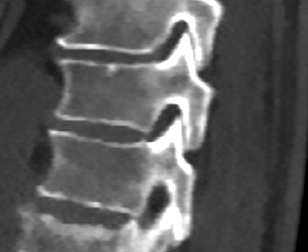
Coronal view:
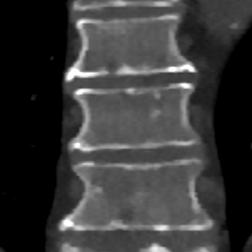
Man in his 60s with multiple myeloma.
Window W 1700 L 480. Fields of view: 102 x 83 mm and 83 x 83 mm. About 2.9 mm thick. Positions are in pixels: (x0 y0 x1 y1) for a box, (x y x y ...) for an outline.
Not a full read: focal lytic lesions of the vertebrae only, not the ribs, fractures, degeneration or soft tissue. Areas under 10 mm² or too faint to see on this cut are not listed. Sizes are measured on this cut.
Sagittal and coronal CT close-ups of one vertebra, monoenergetic 40 keV image; non-contrast, dual-layer spectral CT.
Thoracic spine.
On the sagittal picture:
No focal lytic lesion is marked on this image.
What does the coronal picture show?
- Focal osteolytic lesion, 0.6 x 0.4 cm, at (120 207 133 222).